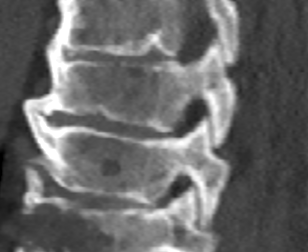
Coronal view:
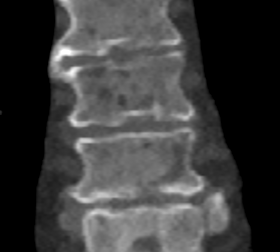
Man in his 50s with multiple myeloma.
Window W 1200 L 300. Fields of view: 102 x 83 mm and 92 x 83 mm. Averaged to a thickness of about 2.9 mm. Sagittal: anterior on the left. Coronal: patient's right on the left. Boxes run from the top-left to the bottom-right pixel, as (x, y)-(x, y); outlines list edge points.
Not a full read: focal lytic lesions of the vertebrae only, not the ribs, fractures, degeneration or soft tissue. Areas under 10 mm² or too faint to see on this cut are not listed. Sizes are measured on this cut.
Two enlarged CT reformats of a vertebra, sagittal then coronal, monoenergetic 80 keV image; non-contrast, dual-layer spectral CT.
Thoracic spine.
The pictures are centered on T8. Neighbors in view: T7, T9 and T10.
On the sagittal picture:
Osteolytic lesion, 11 by 4 mm, outline (115, 65) (142, 67) (142, 77) (134, 78) (132, 75) (113, 73) (112, 67).
Osteolytic lesion, 5 by 3 mm, at (124, 91)-(137, 102).
Osteolytic lesion, 7 by 5 mm, at (103, 160)-(119, 175).
Osteolytic lesion, partly visible, outline (45, 203) (55, 206) (62, 214) (71, 211) (79, 215) (87, 221) (88, 226) (112, 237) (113, 242) (107, 251) (48, 251) (35, 245) (35, 222) (32, 217) (35, 209).
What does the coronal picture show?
- Osteolytic lesion, 9 by 4 mm, at (80, 67)-(105, 78).
- Osteolytic lesion, 5 by 3 mm, at (97, 88)-(111, 98).
- Osteolytic lesion, 13 by 6 mm, outline (175, 144) (181, 145) (184, 150) (182, 163) (185, 168) (180, 177) (175, 180) (166, 180) (163, 176) (174, 163).
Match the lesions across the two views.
Sagittal (112, 65)-(143, 78) matches coronal (80, 67)-(105, 78); AP 10 mm, transverse 8 mm, craniocaudal 4 mm.
The lesion at (124, 91)-(137, 102) (sagittal) is the one at (97, 88)-(111, 98) (coronal): 4 mm front to back, 5 mm side to side, 4 mm tall.